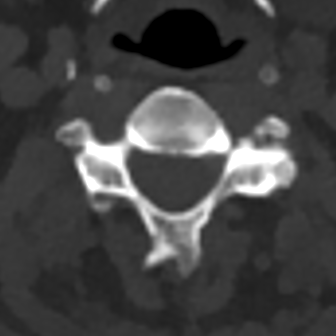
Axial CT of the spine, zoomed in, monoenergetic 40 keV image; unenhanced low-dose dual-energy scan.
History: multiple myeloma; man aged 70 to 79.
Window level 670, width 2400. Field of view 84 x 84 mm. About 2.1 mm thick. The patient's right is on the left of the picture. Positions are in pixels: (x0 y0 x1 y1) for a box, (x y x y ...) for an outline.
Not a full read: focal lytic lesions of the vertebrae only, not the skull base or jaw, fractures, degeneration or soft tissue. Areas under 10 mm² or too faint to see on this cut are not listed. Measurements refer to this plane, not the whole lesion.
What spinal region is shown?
Region: cervical spine.
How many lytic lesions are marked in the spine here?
No lytic lesion is recorded on this cut.